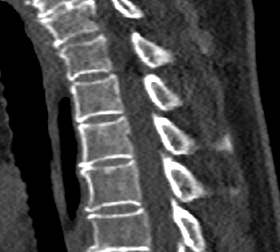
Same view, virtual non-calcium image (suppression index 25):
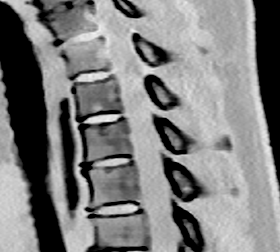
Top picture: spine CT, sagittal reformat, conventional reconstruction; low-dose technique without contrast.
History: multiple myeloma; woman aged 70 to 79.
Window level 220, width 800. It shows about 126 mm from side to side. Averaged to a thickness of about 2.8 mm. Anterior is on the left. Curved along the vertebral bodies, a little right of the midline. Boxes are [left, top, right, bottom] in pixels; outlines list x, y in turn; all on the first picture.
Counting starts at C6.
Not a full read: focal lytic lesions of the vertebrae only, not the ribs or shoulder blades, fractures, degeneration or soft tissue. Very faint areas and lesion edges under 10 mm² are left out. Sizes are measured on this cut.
The image shows C6 to T5.
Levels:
C6: [29, 0, 77, 19]; C7: [41, 0, 141, 46]; T1: [59, 32, 168, 79]; T2: [70, 75, 176, 121]; T3: [78, 117, 231, 166]; T4: [82, 157, 201, 209]; T5: [88, 201, 203, 251]
Findings:
- Lytic lesion, 5 by 3 mm, at [172, 140, 180, 149].